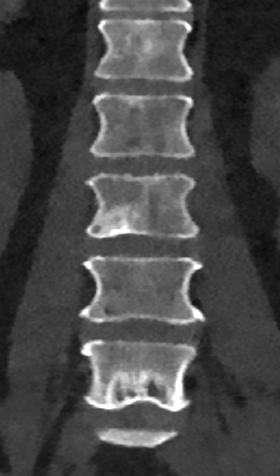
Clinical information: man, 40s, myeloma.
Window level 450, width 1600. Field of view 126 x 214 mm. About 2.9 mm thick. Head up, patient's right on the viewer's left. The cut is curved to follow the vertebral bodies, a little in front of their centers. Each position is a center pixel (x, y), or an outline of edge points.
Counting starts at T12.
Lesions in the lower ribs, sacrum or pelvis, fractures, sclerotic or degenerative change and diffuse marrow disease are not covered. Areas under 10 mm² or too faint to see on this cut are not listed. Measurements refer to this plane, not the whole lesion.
Coronal reconstruction of a spine CT, monoenergetic 40 keV image; low-dose, no contrast.
Levels shown: T12 to L5.
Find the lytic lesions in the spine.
[{"label": "osteolytic lesion", "size": "12 by 5 mm", "location": "center (129, 45)"},
{"label": "osteolytic lesion", "size": "8 by 5 mm", "location": "center (154, 389)"}]